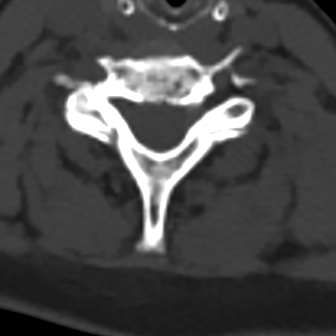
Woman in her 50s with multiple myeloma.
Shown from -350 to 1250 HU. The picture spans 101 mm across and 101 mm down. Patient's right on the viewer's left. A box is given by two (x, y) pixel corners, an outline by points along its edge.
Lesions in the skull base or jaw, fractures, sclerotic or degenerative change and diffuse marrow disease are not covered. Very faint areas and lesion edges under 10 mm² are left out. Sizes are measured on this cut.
Spine CT, axial close-up, 40 keV virtual monoenergetic image; non-contrast, dual-layer spectral CT.
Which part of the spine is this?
Region: cervical spine.
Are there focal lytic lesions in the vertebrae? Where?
No lytic lesion is recorded on this cut.